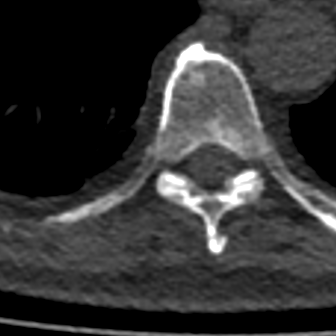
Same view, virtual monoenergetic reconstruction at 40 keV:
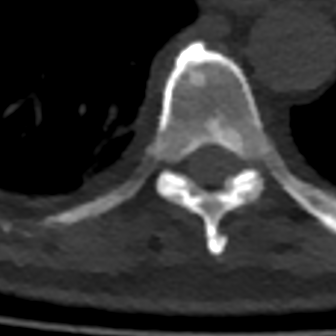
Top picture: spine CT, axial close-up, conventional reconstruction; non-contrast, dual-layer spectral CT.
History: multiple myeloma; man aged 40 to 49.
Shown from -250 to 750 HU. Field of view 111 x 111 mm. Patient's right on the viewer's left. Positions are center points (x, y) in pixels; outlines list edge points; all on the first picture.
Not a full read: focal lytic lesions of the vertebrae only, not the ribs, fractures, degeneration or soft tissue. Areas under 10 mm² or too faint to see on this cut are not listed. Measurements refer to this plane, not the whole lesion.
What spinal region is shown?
Thoracic spine.
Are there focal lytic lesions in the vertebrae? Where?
No lytic lesion is recorded on this cut.